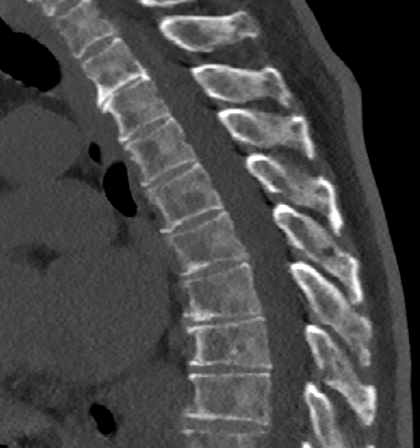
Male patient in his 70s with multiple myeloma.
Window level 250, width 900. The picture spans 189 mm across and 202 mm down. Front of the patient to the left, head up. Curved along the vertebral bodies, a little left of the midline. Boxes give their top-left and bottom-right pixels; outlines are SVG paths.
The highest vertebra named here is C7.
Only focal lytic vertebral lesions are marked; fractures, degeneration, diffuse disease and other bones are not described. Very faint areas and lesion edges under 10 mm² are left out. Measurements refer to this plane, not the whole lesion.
Sagittal CT reformat of the spine, 80 keV virtual monoenergetic image; unenhanced low-dose dual-energy scan.
The image shows C7 to T10.
Findings:
- 7 by 4 mm focal osteolytic lesion, at x1=100 y1=74 x2=115 y2=83.
- 6 by 3 mm focal osteolytic lesion, at x1=125 y1=65 x2=138 y2=71.
- 6 by 5 mm focal osteolytic lesion, at x1=126 y1=113 x2=136 y2=126.
- 10 by 7 mm focal osteolytic lesion, at x1=142 y1=141 x2=157 y2=163.
- 9 by 5 mm focal osteolytic lesion, at x1=166 y1=201 x2=183 y2=217.
- 11 by 8 mm focal osteolytic lesion, at x1=182 y1=193 x2=204 y2=209.
- 8 by 5 mm focal osteolytic lesion, at x1=192 y1=247 x2=209 y2=258.
- 14 by 10 mm focal osteolytic lesion, at x1=205 y1=330 x2=227 y2=360.
- Partly shown focal osteolytic lesion, at x1=193 y1=434 x2=207 y2=447.
- Partly shown focal osteolytic lesion, at x1=254 y1=435 x2=267 y2=447.